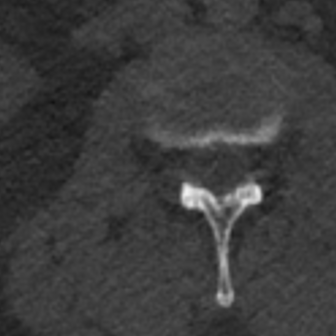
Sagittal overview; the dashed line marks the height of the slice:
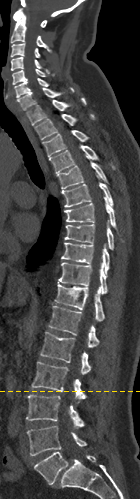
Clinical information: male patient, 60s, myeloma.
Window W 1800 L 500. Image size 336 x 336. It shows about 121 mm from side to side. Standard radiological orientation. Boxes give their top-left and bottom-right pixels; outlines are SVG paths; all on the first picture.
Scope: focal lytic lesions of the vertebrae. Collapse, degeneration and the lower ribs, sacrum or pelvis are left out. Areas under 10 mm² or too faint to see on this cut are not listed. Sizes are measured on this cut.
First image: transverse CT image centered on the spine, conventional image; non-contrast, dual-layer spectral CT.
The slice passes through L2.
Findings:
No lytic lesion is recorded on this cut.